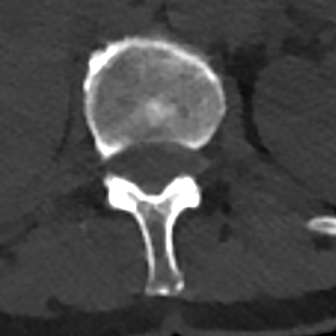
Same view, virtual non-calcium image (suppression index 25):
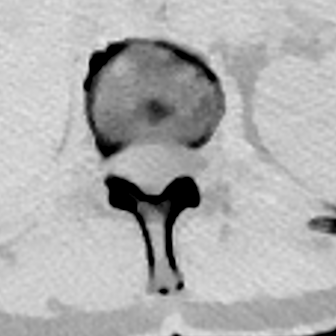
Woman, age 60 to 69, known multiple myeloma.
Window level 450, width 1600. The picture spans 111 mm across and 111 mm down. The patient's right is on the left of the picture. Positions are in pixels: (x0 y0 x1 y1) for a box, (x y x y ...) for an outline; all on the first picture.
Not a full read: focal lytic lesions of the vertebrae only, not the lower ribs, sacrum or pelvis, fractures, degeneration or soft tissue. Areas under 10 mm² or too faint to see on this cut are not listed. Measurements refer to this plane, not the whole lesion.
Top picture: axial CT slice, enlarged on the vertebra, virtual monoenergetic reconstruction at 40 keV; low-dose, no contrast.
Lumbar spine.
Vertebra: (83 38 224 295).
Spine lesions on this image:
No lytic lesion was outlined on this cut.